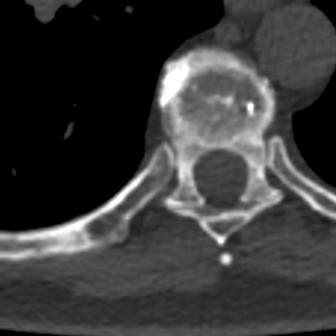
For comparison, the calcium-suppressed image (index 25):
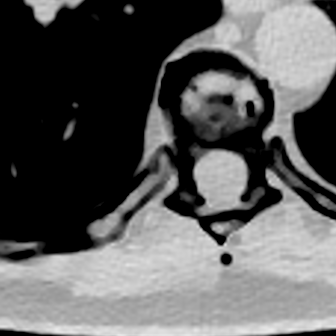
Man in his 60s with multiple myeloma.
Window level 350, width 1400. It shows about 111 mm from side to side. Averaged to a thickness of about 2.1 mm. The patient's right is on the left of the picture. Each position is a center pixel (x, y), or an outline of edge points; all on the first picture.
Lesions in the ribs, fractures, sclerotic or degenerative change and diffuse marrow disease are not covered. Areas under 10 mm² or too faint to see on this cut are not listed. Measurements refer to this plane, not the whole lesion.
First image: axial CT slice, enlarged on the vertebra, standard (polyenergetic) image; low-dose technique without contrast.
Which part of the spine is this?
The slice lies in the thoracic spine.
The slice cuts parts of T7 and T8.
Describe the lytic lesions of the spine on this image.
No lytic lesion was outlined on this cut.